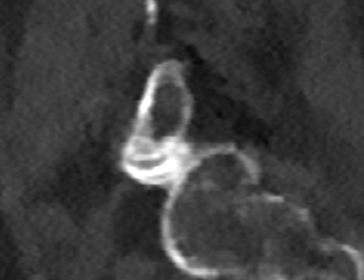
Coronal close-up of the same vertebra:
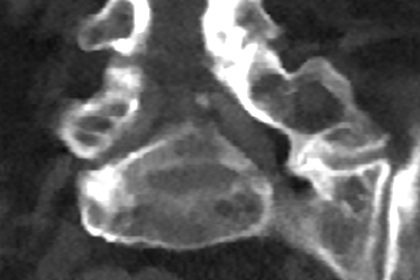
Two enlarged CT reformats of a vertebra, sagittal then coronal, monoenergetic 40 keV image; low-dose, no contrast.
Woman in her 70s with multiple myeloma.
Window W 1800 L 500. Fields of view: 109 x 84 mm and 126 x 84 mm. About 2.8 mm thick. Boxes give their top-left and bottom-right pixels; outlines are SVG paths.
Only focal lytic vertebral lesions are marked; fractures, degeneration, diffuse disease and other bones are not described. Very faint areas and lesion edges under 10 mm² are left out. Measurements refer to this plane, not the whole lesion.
The pictures show the lumbar spine.
The pictures are centered on L5. Also in view: L4.
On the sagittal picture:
- Lytic lesion, 17 by 9 mm, at x1=152 y1=83 x2=183 y2=137.
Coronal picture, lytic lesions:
Lytic lesion, 17 by 15 mm, at x1=292 y1=80 x2=343 y2=131.
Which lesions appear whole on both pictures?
Sagittal x1=152 y1=83 x2=183 y2=137 matches coronal x1=292 y1=80 x2=343 y2=131; AP 9 mm, transverse 15 mm, craniocaudal 16 mm.